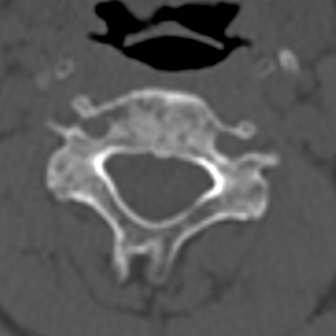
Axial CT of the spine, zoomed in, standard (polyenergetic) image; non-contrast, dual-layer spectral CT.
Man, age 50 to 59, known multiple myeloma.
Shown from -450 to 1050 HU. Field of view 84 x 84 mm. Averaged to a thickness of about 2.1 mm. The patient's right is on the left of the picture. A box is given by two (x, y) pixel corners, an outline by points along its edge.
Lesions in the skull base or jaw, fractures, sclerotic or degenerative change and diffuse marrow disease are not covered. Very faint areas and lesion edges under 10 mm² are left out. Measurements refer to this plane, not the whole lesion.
The slice lies in the cervical spine.
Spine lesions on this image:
8 mm osteolytic lesion, at (97, 106)-(128, 120). 7 mm osteolytic lesion, at (188, 203)-(209, 223).
Summary: two osteolytic lesions. Largest: 8 mm.